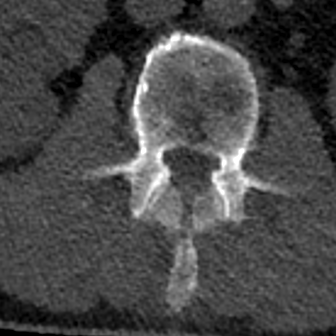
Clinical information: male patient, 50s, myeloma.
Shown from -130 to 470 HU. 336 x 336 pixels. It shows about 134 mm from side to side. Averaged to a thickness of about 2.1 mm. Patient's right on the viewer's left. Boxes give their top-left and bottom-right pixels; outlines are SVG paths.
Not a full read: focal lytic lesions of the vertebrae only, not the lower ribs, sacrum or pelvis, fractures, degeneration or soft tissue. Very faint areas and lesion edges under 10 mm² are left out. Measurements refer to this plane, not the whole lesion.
Axial CT slice, enlarged on the vertebra, monoenergetic 80 keV image; non-contrast, dual-layer spectral CT.
Lumbar spine.
Levels in the slice: L2 and L3.
Recorded lesions:
Lytic lesion, 10 x 8 mm, at x1=220 y1=90 x2=243 y2=110.